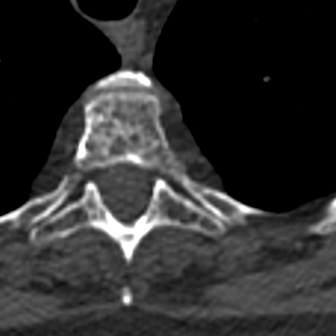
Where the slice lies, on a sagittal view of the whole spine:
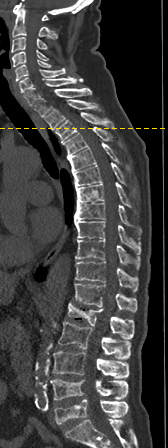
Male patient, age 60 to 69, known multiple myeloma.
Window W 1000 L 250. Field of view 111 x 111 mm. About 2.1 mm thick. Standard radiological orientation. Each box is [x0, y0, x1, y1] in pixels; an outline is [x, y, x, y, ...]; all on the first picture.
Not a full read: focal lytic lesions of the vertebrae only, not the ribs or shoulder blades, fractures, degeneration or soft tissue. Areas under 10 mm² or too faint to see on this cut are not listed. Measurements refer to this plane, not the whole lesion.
First image: axial CT of the spine, zoomed in, conventional image; unenhanced low-dose dual-energy scan.
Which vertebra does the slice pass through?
Levels in the slice: T2, T3 and T4.
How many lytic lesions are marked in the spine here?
One focal osteolytic lesion.
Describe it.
- 7 x 5 mm focal osteolytic lesion, at [109, 138, 126, 153].